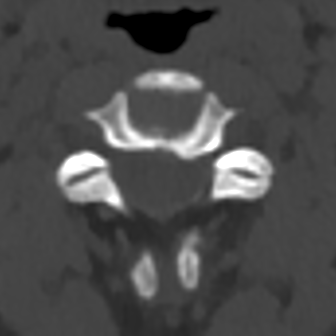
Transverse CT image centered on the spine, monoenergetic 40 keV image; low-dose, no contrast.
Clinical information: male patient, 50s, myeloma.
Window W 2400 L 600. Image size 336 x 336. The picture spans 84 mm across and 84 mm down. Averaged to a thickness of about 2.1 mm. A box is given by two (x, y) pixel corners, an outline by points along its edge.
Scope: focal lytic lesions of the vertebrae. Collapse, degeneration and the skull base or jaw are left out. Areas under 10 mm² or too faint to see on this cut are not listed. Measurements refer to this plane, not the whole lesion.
The slice lies in the cervical spine.
Levels in the slice: C2 and C3.
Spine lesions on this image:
No lytic lesion was outlined on this cut.